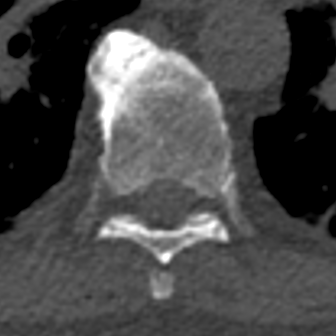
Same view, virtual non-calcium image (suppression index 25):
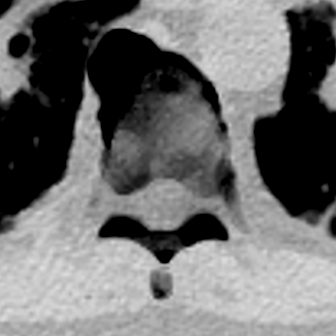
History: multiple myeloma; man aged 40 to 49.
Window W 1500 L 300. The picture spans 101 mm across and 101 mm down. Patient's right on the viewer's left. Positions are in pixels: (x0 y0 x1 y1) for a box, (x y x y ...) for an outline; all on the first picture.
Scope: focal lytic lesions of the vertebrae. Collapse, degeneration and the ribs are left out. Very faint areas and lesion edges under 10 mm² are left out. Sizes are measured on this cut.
First image: axial CT of the spine, zoomed in, conventional image; low-dose technique without contrast.
Thoracic spine.
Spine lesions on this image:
No lytic lesion is recorded on this cut.